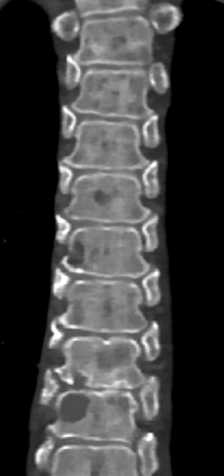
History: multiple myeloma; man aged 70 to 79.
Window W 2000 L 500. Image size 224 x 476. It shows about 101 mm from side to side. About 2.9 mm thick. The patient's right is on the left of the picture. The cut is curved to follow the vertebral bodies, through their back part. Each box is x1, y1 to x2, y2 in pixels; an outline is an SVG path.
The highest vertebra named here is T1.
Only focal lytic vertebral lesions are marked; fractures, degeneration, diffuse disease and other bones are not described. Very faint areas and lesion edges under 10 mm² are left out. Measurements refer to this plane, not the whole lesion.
Coronal reconstruction of a spine CT, 40 keV virtual monoenergetic image; low-dose technique without contrast.
Vertebrae in view: T1 to T10.
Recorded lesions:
7 x 5 mm focal osteolytic lesion, at x1=93 y1=190 x2=103 y2=204.
11 x 6 mm focal osteolytic lesion, at x1=67 y1=242 x2=83 y2=266.
16 x 12 mm focal osteolytic lesion, at x1=60 y1=394 x2=90 y2=421.